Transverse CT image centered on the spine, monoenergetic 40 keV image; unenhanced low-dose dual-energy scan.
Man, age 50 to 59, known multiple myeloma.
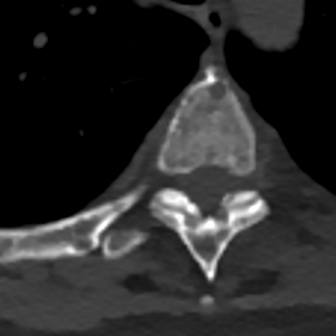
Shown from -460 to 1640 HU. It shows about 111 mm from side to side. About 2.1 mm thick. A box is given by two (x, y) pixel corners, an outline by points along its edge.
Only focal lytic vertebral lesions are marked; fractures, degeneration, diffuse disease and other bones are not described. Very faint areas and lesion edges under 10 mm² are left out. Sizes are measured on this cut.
The slice lies in the thoracic spine.
The vertebra's cross-section is at (152, 73)-(266, 278).
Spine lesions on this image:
- 6 mm focal osteolytic lesion, at (208, 82)-(225, 98).